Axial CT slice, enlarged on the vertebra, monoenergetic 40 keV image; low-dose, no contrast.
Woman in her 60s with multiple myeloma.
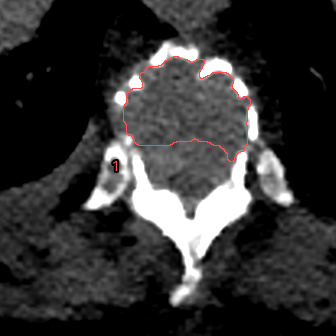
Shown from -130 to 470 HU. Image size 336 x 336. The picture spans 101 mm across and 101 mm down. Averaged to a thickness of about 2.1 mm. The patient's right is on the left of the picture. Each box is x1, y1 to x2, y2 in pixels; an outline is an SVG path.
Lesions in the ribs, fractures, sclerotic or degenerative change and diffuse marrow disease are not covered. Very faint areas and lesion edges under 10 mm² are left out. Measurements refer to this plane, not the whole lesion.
The slice lies in the thoracic spine.
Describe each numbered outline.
1. 39 by 28 mm focal lytic lesion, outline M174 57L190 63L202 60L200 79L227 74L237 97L249 100L246 143L232 160L223 147L207 140L139 144L127 132V94L143 87L140 75L148 67Z.